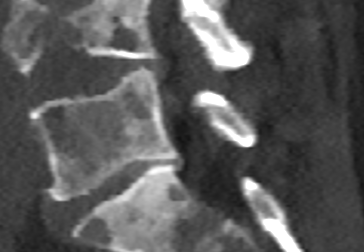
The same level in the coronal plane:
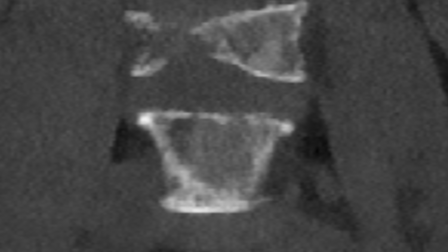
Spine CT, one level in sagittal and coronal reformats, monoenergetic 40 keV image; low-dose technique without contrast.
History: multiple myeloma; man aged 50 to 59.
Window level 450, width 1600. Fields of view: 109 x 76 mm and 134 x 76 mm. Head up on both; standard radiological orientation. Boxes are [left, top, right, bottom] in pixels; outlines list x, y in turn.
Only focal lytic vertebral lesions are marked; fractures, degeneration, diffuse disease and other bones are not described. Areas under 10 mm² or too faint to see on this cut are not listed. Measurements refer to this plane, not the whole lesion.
The pictures show the lumbar spine.
Centered on L5. Neighbors in view: L4.
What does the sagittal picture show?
- Focal lytic lesion, 2.2 x 1.4 cm, at [21, 11, 84, 58].
- Focal lytic lesion, 1.2 x 0.8 cm, at [108, 17, 137, 52].
- Focal lytic lesion, 1.2 x 0.7 cm, at [43, 106, 66, 147].
- Focal lytic lesion, 1.0 x 0.4 cm, outline [127, 93, 136, 95, 149, 108, 148, 118, 138, 117, 128, 107, 131, 98, 124, 97].
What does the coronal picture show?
Focal lytic lesion, 2.0 x 1.3 cm, seen as 3 separate areas, of which the first was measured, [153, 21, 216, 67], [226, 17, 262, 63] and [282, 24, 296, 71].
Focal lytic lesion, 1.2 x 0.8 cm, at [167, 119, 192, 159].
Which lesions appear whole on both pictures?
Sagittal [43, 106, 66, 147] matches coronal [167, 119, 192, 159]; AP 7 mm, transverse 8 mm, craniocaudal 12 mm.